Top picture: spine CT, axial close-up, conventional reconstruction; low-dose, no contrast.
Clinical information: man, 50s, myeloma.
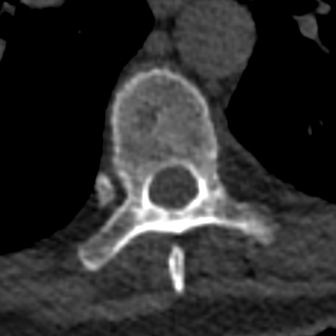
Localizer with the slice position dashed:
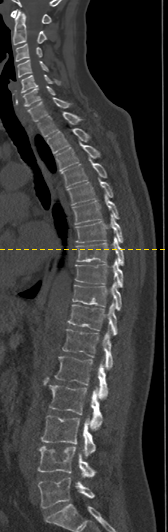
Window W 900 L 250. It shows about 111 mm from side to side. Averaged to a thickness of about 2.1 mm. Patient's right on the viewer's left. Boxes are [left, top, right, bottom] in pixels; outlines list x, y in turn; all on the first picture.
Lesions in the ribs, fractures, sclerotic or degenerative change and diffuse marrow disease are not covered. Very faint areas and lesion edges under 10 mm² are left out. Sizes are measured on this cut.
The slice cuts parts of T7 and T8.
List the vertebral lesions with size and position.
| Finding | Size | Location |
|---|---|---|
| lytic lesion | 10 x 7 mm | [137, 102, 158, 131] |